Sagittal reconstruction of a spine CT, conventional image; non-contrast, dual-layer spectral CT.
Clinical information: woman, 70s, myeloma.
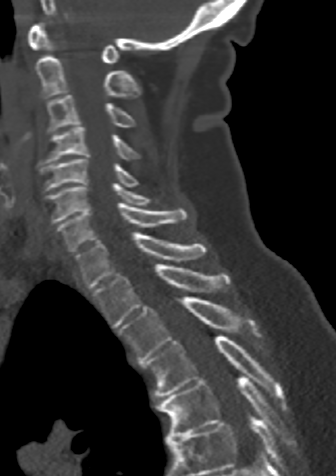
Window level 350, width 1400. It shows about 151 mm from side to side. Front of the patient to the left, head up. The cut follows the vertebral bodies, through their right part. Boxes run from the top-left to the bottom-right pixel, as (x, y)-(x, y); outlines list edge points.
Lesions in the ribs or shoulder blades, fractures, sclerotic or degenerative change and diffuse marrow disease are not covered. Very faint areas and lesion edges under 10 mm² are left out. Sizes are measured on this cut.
Levels shown: C1 to T7.
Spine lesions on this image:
- 0.6 x 0.4 cm osteolytic lesion, at (53, 106)-(65, 118).